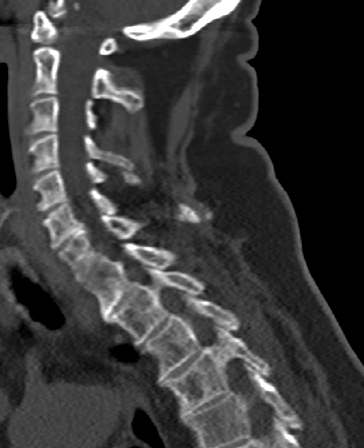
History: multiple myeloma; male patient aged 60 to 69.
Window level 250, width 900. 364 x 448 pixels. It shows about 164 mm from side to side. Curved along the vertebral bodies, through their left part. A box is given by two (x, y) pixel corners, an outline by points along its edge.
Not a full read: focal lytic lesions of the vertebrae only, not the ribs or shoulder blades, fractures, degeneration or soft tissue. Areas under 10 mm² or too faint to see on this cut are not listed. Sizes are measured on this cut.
Sagittal CT reformat of the spine, 80 keV virtual monoenergetic image; low-dose technique without contrast.
Levels shown: C1 to T6.
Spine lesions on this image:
| Finding | Size | Location |
|---|---|---|
| focal lytic lesion | 7 by 4 mm | (53, 221)-(62, 234) |
| focal lytic lesion | 5 by 3 mm | seen as 2 separate areas, of which the first was measured, (96, 271)-(106, 278) and (97, 282)-(106, 289) |
| focal lytic lesion | 13 by 5 mm | (127, 309)-(143, 334) |
| focal lytic lesion | 8 by 4 mm | (170, 344)-(182, 357) |
| focal lytic lesion | 12 by 10 mm | (179, 375)-(201, 399) |
| focal lytic lesion | 6 by 4 mm | (214, 425)-(223, 437) |